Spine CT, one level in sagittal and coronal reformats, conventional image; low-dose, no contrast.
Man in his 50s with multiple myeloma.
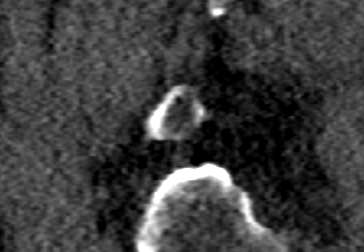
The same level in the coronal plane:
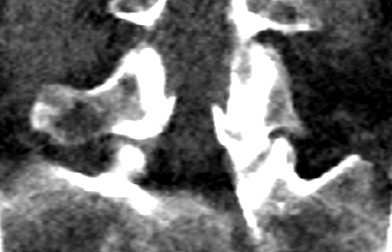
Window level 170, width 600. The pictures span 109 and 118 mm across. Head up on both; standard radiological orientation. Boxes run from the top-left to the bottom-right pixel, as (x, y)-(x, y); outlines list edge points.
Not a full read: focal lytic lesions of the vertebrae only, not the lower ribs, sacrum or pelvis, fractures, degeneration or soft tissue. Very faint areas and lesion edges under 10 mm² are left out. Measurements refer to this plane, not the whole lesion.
The pictures show the lumbar spine.
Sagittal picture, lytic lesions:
Focal lytic lesion, 10 mm, at (167, 98)-(192, 131).
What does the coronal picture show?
Partly shown focal lytic lesion, at (117, 0)-(146, 12). Focal lytic lesion, 6 mm, at (280, 5)-(298, 22). Focal lytic lesion, 12 mm, at (59, 103)-(100, 136).
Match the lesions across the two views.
The lesion at (167, 98)-(192, 131) (sagittal) is the one at (59, 103)-(100, 136) (coronal): 8 mm front to back, 12 mm side to side, 10 mm tall.